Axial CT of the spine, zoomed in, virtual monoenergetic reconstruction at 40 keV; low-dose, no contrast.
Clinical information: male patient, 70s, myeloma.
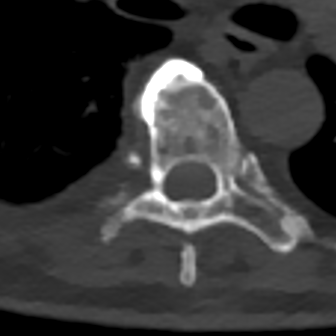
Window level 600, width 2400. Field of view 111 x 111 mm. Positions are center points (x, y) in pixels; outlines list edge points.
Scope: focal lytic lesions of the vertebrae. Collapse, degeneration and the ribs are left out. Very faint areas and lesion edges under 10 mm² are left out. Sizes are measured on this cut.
The slice lies in the thoracic spine.
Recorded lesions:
- Lytic lesion, 7 mm, at center (206, 99).
- Lytic lesion, 5 mm, at center (212, 131).